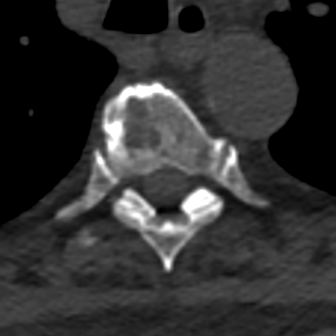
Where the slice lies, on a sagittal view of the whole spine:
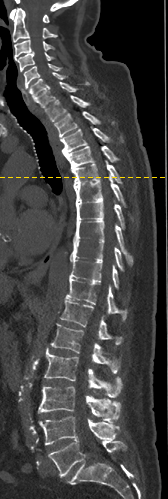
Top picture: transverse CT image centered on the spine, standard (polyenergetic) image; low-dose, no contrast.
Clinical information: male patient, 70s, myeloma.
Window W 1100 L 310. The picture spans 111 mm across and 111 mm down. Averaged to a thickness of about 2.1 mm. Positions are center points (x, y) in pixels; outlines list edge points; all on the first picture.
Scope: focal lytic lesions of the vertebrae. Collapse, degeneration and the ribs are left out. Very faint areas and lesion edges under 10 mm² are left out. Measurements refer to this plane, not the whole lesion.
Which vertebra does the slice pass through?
The slice cuts parts of T5 and T6.
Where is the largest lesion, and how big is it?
18 by 11 mm lytic lesion, at center (143, 122); about 80 HU inside.
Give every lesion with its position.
18 by 11 mm lytic lesion, at center (143, 122); about 80 HU inside.
5 by 3 mm lytic lesion, at center (202, 154).